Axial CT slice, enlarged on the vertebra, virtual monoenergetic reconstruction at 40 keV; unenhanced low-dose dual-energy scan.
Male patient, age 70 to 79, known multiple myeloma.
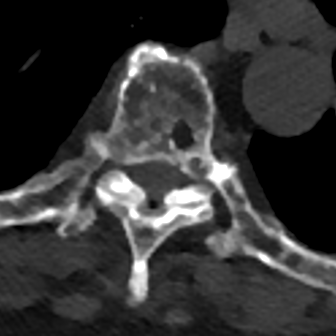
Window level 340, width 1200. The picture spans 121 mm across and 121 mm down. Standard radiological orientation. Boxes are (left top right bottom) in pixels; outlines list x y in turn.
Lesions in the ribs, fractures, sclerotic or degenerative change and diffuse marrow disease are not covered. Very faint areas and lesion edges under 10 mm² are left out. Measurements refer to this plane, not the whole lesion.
The slice lies in the thoracic spine.
The vertebra's cross-section is at (97 44 216 274).
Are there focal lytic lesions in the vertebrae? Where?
2.4 x 0.8 cm lytic lesion, in 2 parts (size of the first), outline (157 68 175 81 190 80 190 87 201 94 204 100 203 105 197 107 191 104 179 92 164 83 158 86 154 81 146 80 145 72) and outline (134 80 147 92 139 104 138 115 129 120 126 117 126 110 123 105 128 99 126 91). 1.1 x 0.8 cm lytic lesion, outline (178 120 182 120 193 132 193 141 187 148 178 148 170 137 170 133). 0.7 x 0.4 cm lytic lesion, at (191 157 204 173).
Summary: three lytic lesions. The largest measures 2.4 x 0.8 cm.